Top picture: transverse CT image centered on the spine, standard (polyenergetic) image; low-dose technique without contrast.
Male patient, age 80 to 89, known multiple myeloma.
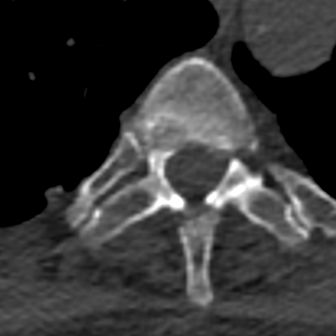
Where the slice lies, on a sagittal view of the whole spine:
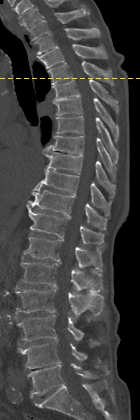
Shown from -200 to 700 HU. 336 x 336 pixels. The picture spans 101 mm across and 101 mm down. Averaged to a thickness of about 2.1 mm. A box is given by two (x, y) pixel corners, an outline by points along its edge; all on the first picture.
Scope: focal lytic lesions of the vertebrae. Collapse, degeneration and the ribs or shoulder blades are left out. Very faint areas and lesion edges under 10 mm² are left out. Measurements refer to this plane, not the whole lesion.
Levels in the slice: T3 and T4.
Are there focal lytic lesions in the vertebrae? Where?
No focal lytic lesion is marked on this image.